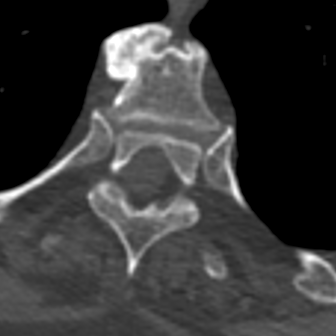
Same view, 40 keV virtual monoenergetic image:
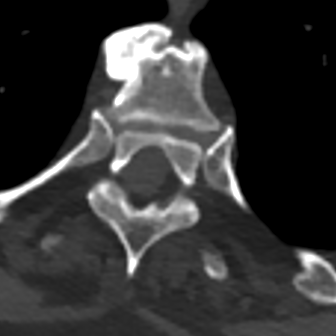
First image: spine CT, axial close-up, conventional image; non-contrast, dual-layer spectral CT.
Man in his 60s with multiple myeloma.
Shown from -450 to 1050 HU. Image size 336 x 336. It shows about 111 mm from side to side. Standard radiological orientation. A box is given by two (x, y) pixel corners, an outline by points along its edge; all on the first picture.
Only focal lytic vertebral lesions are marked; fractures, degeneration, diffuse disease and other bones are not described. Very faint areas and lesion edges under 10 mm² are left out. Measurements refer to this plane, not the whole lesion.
The slice lies in the thoracic spine.
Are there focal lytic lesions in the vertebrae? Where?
No focal lytic lesion is marked on this image.